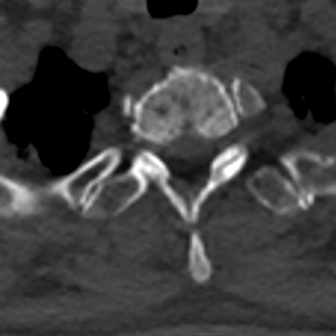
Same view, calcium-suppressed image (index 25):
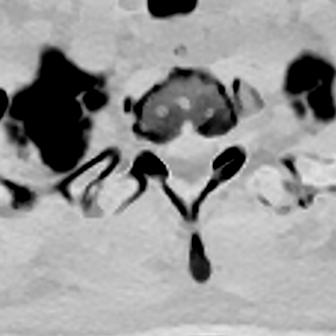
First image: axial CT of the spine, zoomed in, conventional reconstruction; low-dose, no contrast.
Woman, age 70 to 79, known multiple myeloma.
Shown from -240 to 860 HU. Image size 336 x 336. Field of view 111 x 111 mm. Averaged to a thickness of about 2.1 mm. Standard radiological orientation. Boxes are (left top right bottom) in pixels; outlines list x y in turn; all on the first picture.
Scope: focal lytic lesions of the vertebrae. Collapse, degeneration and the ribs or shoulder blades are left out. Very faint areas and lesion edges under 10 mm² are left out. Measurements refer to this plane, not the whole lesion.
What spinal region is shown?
Region: thoracic spine.
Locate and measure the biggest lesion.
0.6 x 0.4 cm focal osteolytic lesion, at (172 94 188 107).
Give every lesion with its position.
0.4 x 0.3 cm focal osteolytic lesion, at (155 106 167 116).
0.6 x 0.4 cm focal osteolytic lesion, at (172 94 188 107).